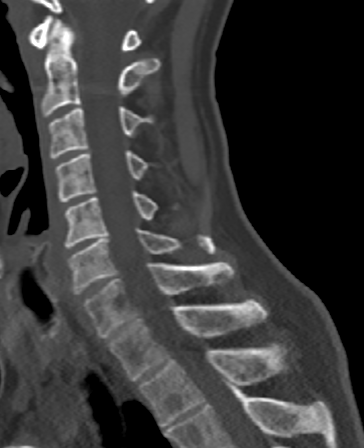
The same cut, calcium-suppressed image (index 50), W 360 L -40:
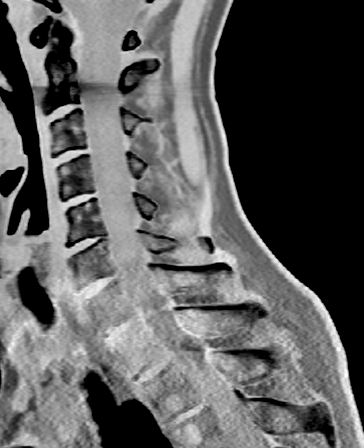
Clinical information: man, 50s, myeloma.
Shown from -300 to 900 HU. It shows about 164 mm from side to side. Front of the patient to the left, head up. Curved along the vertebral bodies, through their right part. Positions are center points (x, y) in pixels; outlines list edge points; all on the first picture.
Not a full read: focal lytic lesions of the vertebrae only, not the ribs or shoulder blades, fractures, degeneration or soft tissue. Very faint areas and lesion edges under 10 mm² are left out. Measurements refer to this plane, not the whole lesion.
Top picture: sagittal CT reformat of the spine, 80 keV virtual monoenergetic image; low-dose technique without contrast.
Levels shown: C1 to T3.
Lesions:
| Label | Size on this cut | Position |
|---|---|---|
| focal lytic lesion | 7 x 5 mm | center (134, 356) |
| focal lytic lesion | 8 x 7 mm | center (173, 402) |
| focal lytic lesion | 9 x 5 mm | center (193, 434) |